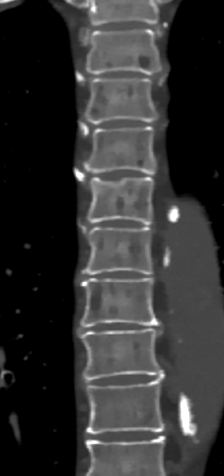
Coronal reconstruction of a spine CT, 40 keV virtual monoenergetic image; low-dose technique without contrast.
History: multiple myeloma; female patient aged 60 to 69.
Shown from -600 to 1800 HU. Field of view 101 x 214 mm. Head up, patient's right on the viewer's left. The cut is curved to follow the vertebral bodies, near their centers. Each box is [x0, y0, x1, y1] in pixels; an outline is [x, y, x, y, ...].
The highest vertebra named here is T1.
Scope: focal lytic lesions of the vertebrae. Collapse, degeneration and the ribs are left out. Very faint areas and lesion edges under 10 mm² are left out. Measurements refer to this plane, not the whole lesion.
Levels shown: T1 to T10.
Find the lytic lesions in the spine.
[{"label": "lytic lesion", "size": "7 mm", "location": "[139, 56, 150, 67]"},
{"label": "lytic lesion", "size": "8 mm", "location": "[95, 85, 106, 101]"},
{"label": "lytic lesion", "size": "4 mm", "location": "[116, 198, 123, 207]"},
{"label": "lytic lesion", "size": "8 mm", "location": "[135, 192, 146, 208]"},
{"label": "lytic lesion", "size": "8 mm", "location": "[128, 238, 140, 256]"},
{"label": "lytic lesion", "size": "16 mm", "location": "[91, 282, 102, 317]"},
{"label": "lytic lesion", "size": "4 mm", "location": "[136, 294, 144, 301]"},
{"label": "lytic lesion", "size": "8 mm", "location": "[142, 409, 152, 424]"}]